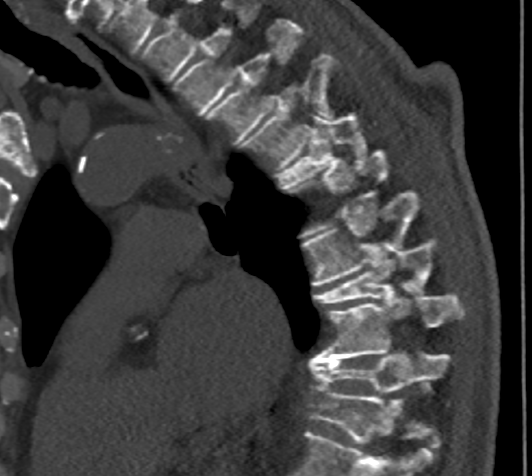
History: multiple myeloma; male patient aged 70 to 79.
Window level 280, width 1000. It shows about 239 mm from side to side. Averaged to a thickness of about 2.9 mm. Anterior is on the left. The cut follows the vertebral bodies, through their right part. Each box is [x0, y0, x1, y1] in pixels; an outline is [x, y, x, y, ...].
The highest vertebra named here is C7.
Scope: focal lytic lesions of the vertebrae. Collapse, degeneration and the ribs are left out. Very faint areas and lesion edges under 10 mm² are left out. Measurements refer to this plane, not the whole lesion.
Sagittal reconstruction of a spine CT, conventional image; non-contrast, dual-layer spectral CT.
Levels shown: C7 to L1.
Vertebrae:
C7: [79, 0, 113, 19]; T1: [115, 0, 156, 48]; T2: [144, 0, 202, 79]; T3: [174, 0, 258, 114]; T4: [207, 19, 302, 140]; T5: [244, 55, 335, 167]; T6: [279, 114, 367, 188]; T7: [303, 150, 388, 233]; T8: [303, 191, 419, 283]; T9: [315, 240, 435, 302]; T10: [309, 294, 462, 365]; T11: [311, 355, 449, 391]; T12: [308, 388, 438, 447]; L1: [290, 432, 432, 475]
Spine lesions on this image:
[{"label": "osteolytic lesion", "size": "6 x 5 mm", "location": "[235, 104, 245, 114]"},
{"label": "osteolytic lesion", "size": "8 x 4 mm", "location": "[270, 131, 285, 141]"},
{"label": "osteolytic lesion", "size": "11 x 8 mm", "location": "[378, 364, 397, 385]", "density": "about 90 HU inside"}]